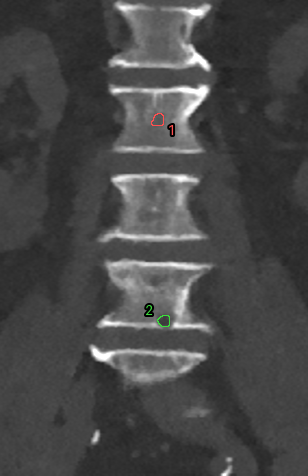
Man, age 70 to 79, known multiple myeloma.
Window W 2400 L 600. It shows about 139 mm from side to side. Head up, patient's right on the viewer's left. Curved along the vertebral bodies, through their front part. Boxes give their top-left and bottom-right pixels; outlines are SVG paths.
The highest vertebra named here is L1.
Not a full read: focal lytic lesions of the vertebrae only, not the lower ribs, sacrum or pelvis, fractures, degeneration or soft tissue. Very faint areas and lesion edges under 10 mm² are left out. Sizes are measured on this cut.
Coronal CT reformat of the spine, virtual monoenergetic reconstruction at 40 keV; unenhanced low-dose dual-energy scan.
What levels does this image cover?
Levels shown: L1 to L5.
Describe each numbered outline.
1. Osteolytic lesion, 6 mm, at x1=152 y1=114 x2=162 y2=124.
2. Osteolytic lesion, 5 mm, at x1=158 y1=316 x2=168 y2=325.